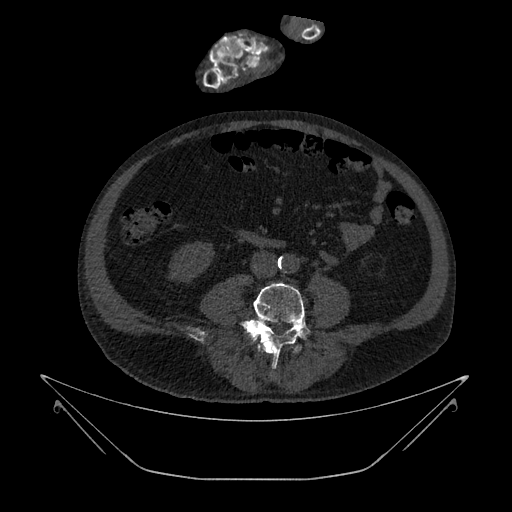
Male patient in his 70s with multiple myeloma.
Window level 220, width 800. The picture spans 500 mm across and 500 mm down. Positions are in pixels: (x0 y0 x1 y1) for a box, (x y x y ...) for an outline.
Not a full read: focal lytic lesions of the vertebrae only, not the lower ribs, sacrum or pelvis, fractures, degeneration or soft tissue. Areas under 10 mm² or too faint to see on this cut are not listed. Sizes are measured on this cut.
Transverse CT image of the body, standard (polyenergetic) image; low-dose, no contrast.
Region: lumbar spine.
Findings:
No lytic lesion was outlined on this cut.